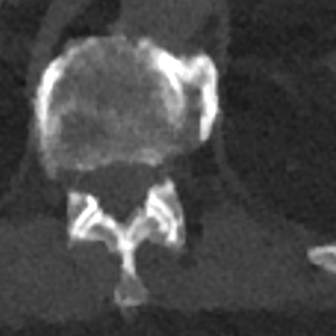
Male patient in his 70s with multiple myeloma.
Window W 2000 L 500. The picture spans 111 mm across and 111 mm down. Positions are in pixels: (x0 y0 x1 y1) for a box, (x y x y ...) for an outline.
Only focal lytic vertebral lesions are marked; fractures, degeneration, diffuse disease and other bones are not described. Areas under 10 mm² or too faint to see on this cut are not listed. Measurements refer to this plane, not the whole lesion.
Axial CT slice, enlarged on the vertebra, virtual monoenergetic reconstruction at 40 keV; low-dose, no contrast.
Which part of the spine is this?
The slice lies in the thoracic spine.
Vertebra: (35 37 214 246).
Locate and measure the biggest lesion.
No lytic lesion was outlined on this cut.